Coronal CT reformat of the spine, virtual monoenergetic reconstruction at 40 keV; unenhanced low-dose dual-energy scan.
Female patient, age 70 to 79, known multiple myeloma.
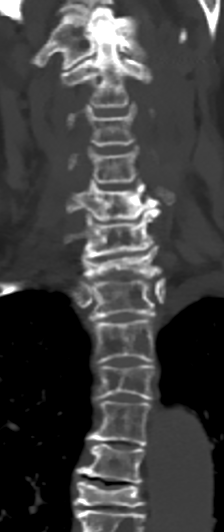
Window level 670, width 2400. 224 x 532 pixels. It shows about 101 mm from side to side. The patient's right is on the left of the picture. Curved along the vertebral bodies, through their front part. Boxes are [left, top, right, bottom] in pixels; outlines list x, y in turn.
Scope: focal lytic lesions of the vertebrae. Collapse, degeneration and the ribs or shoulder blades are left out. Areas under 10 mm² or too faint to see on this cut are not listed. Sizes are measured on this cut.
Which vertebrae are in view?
Levels shown: C1 to T7.
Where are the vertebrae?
C1: [31, 7, 143, 68]; C2: [62, 19, 150, 107]; C3: [68, 103, 136, 146]; C4: [69, 150, 136, 183]; C5: [67, 181, 173, 220]; C6: [66, 208, 159, 255]; C7: [83, 244, 160, 277]; T1: [90, 279, 154, 319]; T2: [94, 320, 154, 361]; T3: [99, 366, 153, 398]; T4: [90, 401, 150, 444]; T5: [77, 444, 143, 482]; T6: [77, 482, 141, 506]; T7: [77, 510, 145, 531]
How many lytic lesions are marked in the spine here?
Ten focal lytic lesions.
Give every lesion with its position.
- 14 by 5 mm focal lytic lesion, at [88, 68, 115, 83].
- 6 by 3 mm focal lytic lesion, at [121, 166, 128, 177].
- 9 by 7 mm focal lytic lesion, at [108, 198, 127, 214].
- 16 by 8 mm focal lytic lesion, at [99, 230, 132, 248].
- 11 by 7 mm focal lytic lesion, at [129, 286, 145, 307].
- 11 by 8 mm focal lytic lesion, in 2 parts (size of the first), [103, 334, 124, 353] and [133, 330, 149, 353].
- 19 by 8 mm focal lytic lesion, at [106, 372, 143, 392].
- 12 by 5 mm focal lytic lesion, in 3 parts (size of the first), [114, 408, 125, 433], [131, 409, 141, 421] and [130, 426, 141, 436].
- 5 by 4 mm focal lytic lesion, at [109, 458, 119, 467].
- Partly shown focal lytic lesion, in 2 parts, [116, 518, 139, 531] and [103, 518, 113, 529].